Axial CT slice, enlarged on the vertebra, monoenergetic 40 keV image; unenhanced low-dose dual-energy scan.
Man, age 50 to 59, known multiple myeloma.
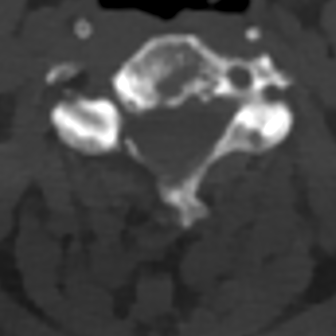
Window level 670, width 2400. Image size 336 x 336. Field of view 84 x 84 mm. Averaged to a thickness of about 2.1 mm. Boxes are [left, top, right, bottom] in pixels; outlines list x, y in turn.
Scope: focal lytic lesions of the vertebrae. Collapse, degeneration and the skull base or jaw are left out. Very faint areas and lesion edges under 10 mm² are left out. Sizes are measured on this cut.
Region: cervical spine.
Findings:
Focal osteolytic lesion, 14 x 5 mm, outline [196, 56, 198, 74, 184, 81, 174, 95, 161, 99, 158, 85, 169, 74, 189, 65].
Total: one focal osteolytic lesion.